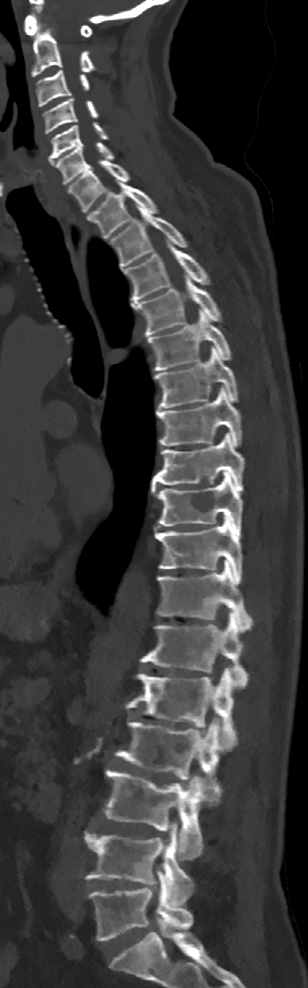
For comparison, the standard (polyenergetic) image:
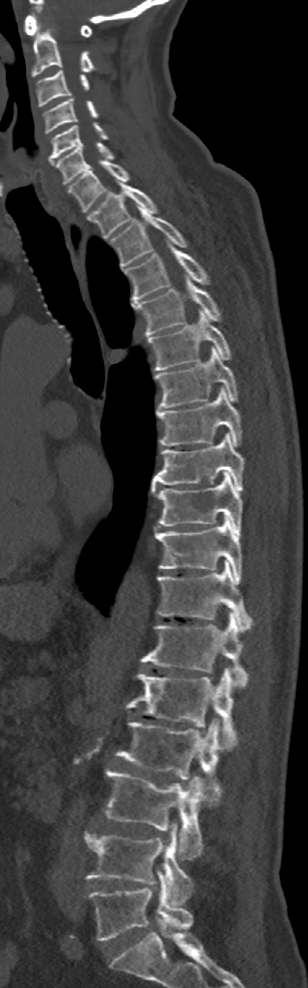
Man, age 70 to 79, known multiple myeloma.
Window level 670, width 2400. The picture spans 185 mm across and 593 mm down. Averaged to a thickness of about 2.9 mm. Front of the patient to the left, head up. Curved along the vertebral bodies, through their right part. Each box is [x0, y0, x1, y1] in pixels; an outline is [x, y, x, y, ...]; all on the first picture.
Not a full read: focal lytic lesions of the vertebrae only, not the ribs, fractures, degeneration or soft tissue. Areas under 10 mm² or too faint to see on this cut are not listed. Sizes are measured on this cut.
First image: sagittal CT reformat of the spine, virtual monoenergetic reconstruction at 40 keV; unenhanced low-dose dual-energy scan.
The image shows C1 to L5.
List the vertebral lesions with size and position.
0.6 x 0.4 cm osteolytic lesion, at [164, 352, 171, 359]. 1.5 x 1.3 cm osteolytic lesion, at [190, 491, 215, 512]. Osteolytic lesion, 0.7 x 0.5 cm, at [189, 689, 196, 700]. Osteolytic lesion, 1.1 x 0.7 cm, at [153, 746, 165, 763]. Osteolytic lesion, 0.9 x 0.6 cm, seen as 2 separate areas, of which the first was measured, [149, 796, 162, 806] and [133, 789, 142, 797].
In all, five osteolytic lesions on this image. The largest measures 1.5 x 1.3 cm.